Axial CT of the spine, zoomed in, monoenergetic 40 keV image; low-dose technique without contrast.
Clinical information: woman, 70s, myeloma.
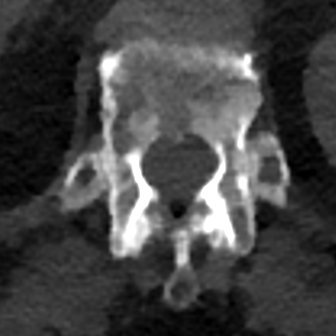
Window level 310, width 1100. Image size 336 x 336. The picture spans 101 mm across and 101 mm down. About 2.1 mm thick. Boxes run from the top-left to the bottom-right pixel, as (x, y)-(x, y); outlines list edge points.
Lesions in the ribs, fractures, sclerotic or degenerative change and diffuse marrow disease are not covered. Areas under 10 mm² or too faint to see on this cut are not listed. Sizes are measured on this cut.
The slice lies in the thoracic spine.
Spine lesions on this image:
Focal lytic lesion, 14 by 5 mm, outline (123, 106) (130, 110) (121, 124) (125, 146) (119, 151) (113, 142) (113, 126).
Summary: one focal lytic lesion.